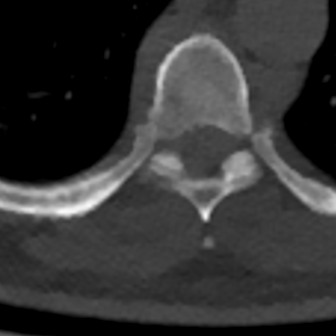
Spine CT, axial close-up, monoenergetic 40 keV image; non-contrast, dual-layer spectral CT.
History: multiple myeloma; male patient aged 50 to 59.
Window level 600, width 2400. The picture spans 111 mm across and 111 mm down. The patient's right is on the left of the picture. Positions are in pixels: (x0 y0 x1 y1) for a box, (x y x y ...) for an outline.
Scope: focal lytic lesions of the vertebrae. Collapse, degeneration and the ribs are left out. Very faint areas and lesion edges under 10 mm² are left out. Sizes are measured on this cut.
Thoracic spine.
Levels in the slice: T6 and T7.
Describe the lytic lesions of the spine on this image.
No lytic lesion was outlined on this cut.